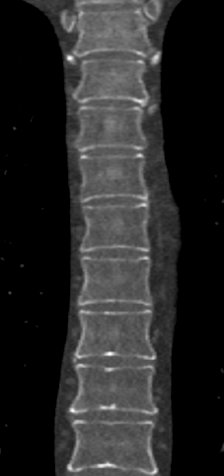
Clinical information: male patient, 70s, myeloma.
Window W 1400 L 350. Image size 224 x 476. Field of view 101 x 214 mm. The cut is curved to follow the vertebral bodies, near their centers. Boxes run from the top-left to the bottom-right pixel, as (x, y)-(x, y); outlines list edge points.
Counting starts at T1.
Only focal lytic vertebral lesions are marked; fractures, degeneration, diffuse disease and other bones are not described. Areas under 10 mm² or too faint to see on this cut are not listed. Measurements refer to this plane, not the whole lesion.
Coronal CT reformat of the spine, standard (polyenergetic) image; non-contrast, dual-layer spectral CT.
Vertebrae in view: T1 to T10.
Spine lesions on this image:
No focal lytic lesion is marked on this image.